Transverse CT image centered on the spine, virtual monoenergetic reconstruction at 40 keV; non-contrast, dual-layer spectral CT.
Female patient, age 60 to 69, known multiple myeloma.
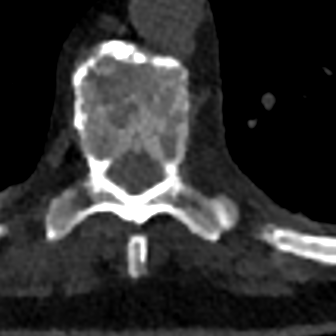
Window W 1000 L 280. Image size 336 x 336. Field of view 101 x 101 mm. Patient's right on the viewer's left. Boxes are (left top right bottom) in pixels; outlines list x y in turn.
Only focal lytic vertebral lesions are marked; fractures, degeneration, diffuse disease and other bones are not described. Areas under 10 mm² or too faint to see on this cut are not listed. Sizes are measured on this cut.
The slice lies in the thoracic spine.
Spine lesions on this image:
Lytic lesion, 19 x 15 mm, outline (117 63 135 66 140 71 127 95 121 99 124 104 137 106 128 114 123 125 110 121 115 105 102 103 102 95 97 84 87 78 91 71 101 76 111 75).
Lytic lesion, 7 x 5 mm, at (160 136 175 157).